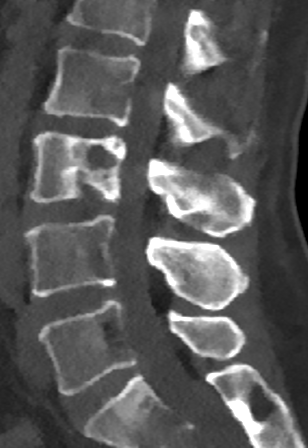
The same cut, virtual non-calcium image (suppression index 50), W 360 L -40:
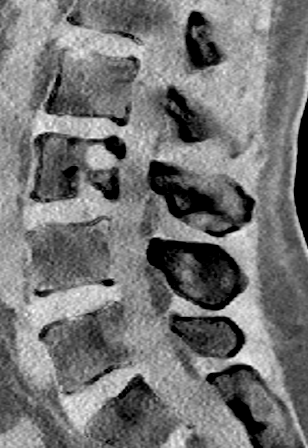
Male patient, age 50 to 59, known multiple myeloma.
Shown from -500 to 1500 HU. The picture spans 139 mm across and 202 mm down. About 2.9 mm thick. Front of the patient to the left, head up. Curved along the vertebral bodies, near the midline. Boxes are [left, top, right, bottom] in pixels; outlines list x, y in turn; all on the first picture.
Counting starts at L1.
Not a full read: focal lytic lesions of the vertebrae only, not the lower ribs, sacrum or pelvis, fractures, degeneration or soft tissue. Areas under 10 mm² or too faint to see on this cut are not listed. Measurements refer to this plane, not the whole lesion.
First image: spine CT, sagittal reformat, monoenergetic 40 keV image; non-contrast, dual-layer spectral CT.
The image shows L1 to L5.
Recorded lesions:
| Finding | Size | Location |
|---|---|---|
| osteolytic lesion | 5 x 4 mm | [135, 28, 144, 36] |
| osteolytic lesion | 14 x 10 mm | in 2 parts (size of the first), [86, 146, 116, 168] and [75, 177, 100, 196] |
| osteolytic lesion | 16 x 10 mm | [102, 319, 128, 348] |